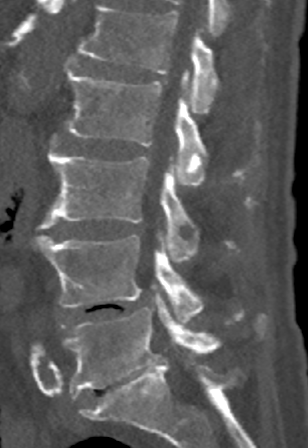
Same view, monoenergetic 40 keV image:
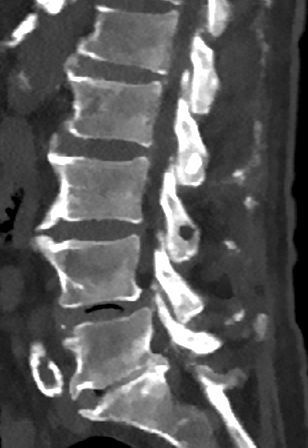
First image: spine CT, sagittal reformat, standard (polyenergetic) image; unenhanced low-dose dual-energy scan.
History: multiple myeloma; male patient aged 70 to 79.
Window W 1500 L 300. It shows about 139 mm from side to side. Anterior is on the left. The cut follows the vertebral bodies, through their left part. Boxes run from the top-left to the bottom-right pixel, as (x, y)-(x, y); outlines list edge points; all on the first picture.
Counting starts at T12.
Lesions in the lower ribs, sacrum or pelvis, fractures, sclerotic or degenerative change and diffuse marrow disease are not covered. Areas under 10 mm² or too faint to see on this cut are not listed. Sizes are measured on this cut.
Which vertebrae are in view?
The image shows T12 to L5.
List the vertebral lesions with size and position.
6 x 4 mm focal lytic lesion, at (182, 228)-(191, 238).